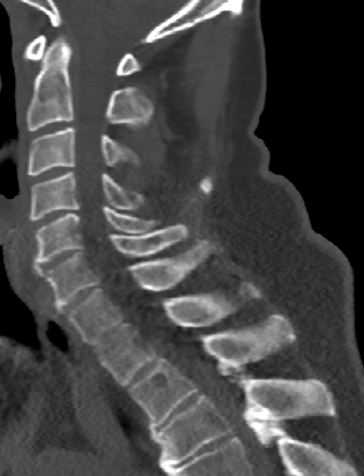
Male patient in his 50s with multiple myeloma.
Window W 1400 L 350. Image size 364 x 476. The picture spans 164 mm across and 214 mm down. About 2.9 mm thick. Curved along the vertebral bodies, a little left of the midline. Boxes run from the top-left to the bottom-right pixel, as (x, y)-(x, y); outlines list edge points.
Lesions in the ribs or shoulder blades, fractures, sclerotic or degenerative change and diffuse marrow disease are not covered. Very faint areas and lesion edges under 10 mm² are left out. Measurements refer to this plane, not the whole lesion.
Sagittal CT reformat of the spine, conventional reconstruction; unenhanced low-dose dual-energy scan.
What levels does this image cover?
Vertebrae in view: C1 to T4.
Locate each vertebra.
C1: (25, 36)-(139, 75); C2: (27, 39)-(152, 130); C3: (27, 127)-(137, 175); C4: (31, 171)-(143, 219); C5: (34, 207)-(156, 267); C6: (36, 224)-(187, 310); C7: (68, 242)-(208, 344); T1: (97, 291)-(260, 385); T2: (129, 315)-(294, 428); T3: (151, 376)-(334, 467); T4: (164, 421)-(356, 475)
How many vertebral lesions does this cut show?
Two focal lytic lesions.
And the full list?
7 mm focal lytic lesion, at (153, 373)-(167, 387).
9 mm focal lytic lesion, at (205, 412)-(221, 425).